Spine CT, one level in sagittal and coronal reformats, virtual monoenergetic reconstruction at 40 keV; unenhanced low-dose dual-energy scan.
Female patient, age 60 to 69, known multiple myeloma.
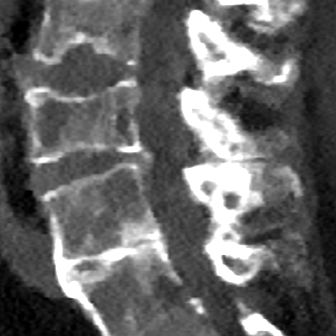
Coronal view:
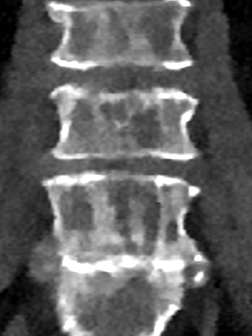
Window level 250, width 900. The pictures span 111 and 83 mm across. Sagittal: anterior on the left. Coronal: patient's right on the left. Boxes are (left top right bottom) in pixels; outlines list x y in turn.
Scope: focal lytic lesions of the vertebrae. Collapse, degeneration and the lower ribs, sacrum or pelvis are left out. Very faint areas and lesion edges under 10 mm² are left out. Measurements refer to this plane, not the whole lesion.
Lumbar spine.
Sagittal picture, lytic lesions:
16 mm focal osteolytic lesion, at (39 100 69 147). Focal osteolytic lesion, 9 mm, at (116 109 129 136). Focal osteolytic lesion, 21 mm, in 2 parts (size of the first), (96 170 144 230) and (65 207 89 244). 12 mm focal osteolytic lesion, at (156 276 183 304).
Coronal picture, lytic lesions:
Focal osteolytic lesion, 10 mm, at (151 29 172 57). Focal osteolytic lesion, 13 mm, at (132 110 161 147). Focal osteolytic lesion, 17 mm, at (60 185 93 235). 23 mm focal osteolytic lesion, at (109 179 159 240). Focal osteolytic lesion, 8 mm, at (166 220 177 243).
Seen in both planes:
Sagittal (116 109 129 136) matches coronal (132 110 161 147); AP 4 mm, transverse 10 mm, craniocaudal 12 mm.